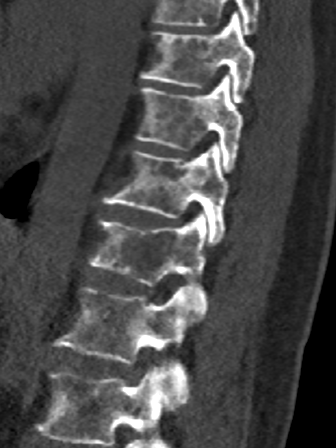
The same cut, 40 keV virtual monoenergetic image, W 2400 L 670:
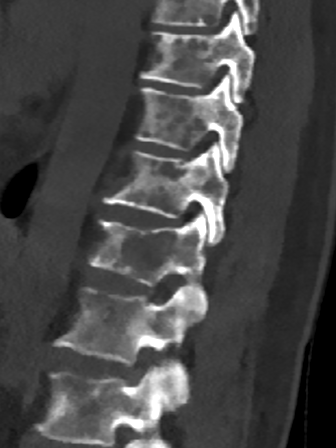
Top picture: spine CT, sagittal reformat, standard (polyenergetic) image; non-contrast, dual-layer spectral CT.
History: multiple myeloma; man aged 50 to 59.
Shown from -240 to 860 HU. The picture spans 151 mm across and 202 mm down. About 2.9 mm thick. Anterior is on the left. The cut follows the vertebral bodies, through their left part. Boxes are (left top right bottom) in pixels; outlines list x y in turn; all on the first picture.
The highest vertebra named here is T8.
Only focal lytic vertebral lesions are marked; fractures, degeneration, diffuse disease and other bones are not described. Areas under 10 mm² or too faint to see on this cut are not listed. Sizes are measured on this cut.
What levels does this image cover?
Vertebrae in view: T8 to L2.
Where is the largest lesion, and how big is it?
2.7 x 2.0 cm focal osteolytic lesion, outline (158 232 173 232 175 236 175 241 171 245 173 250 163 253 161 264 155 267 148 277 133 273 132 266 122 261 122 242 130 235 142 238).
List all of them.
- 0.6 x 0.4 cm focal osteolytic lesion, at (204 15 215 24).
- 1.7 x 1.0 cm focal osteolytic lesion, at (173 39 198 70).
- 1.5 x 0.8 cm focal osteolytic lesion, in 2 parts (size of the first), outline (195 117 200 119 203 124 203 129 190 140 188 146 181 146 180 144 184 139 183 134 186 132 186 127 191 122 189 120) and outline (182 100 189 101 190 115 185 118 187 120 179 122 174 130 165 129 164 128 176 116 181 114 178 110 178 103).
- 1.1 x 0.7 cm focal osteolytic lesion, at (159 162 183 178).
- 2.7 x 2.0 cm focal osteolytic lesion, outline (158 232 173 232 175 236 175 241 171 245 173 250 163 253 161 264 155 267 148 277 133 273 132 266 122 261 122 242 130 235 142 238).